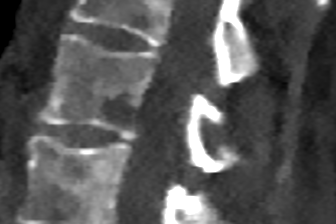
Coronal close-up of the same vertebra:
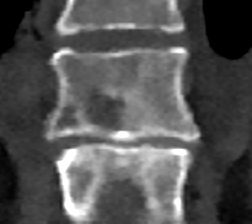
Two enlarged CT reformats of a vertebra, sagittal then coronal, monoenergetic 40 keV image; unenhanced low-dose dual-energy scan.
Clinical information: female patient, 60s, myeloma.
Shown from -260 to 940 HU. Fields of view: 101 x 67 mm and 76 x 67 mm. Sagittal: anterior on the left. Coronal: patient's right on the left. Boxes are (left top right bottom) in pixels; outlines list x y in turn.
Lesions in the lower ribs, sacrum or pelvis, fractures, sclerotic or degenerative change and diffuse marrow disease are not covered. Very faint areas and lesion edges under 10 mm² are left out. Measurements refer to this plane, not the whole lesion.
The pictures show the thoracic and lumbar spine.
The pictures are centered on T12. Neighbors in view: T11 and L1.
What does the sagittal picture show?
Partly shown focal lytic lesion, at (83 0 101 15).
4 by 3 mm focal lytic lesion, at (132 16 145 25).
11 by 9 mm focal lytic lesion, at (103 93 132 125).
9 by 5 mm focal lytic lesion, at (204 123 219 153).
8 by 4 mm focal lytic lesion, in 2 parts (size of the first), (64 158 85 177) and (38 143 57 157).
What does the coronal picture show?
7 by 5 mm focal lytic lesion, at (57 107 75 127).
14 by 10 mm focal lytic lesion, at (86 90 123 127).
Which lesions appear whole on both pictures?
Sagittal (103 93 132 125) matches coronal (86 90 123 127); AP 9 mm, transverse 11 mm, craniocaudal 11 mm.